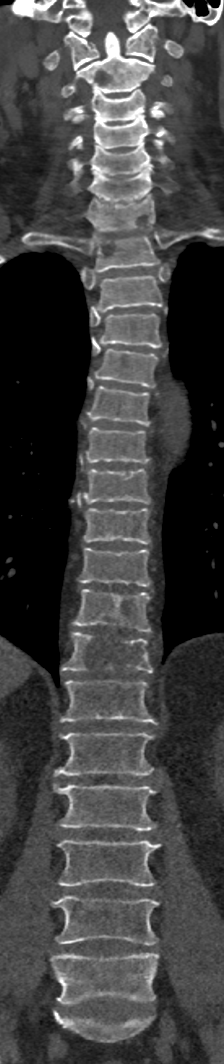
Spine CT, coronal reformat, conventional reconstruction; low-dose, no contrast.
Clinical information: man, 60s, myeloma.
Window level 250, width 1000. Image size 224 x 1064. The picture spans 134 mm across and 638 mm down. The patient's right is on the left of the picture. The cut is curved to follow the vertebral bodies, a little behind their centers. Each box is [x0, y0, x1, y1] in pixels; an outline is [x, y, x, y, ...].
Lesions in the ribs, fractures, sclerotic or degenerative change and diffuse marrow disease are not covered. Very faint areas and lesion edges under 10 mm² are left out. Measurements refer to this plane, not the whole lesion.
Vertebrae in view: C1 to L5.
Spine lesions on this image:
[{"label": "osteolytic lesion", "size": "10 x 9 mm", "location": "[94, 71, 110, 85]"},
{"label": "osteolytic lesion", "size": "4 x 3 mm", "location": "[111, 185, 116, 189]"},
{"label": "osteolytic lesion", "size": "11 x 8 mm", "location": "[136, 215, 148, 229]"},
{"label": "osteolytic lesion", "size": "11 x 8 mm", "location": "[101, 242, 114, 257]"},
{"label": "osteolytic lesion", "size": "8 x 4 mm", "location": "[120, 355, 127, 366]"},
{"label": "osteolytic lesion", "size": "5 x 4 mm", "location": "[131, 440, 138, 446]"},
{"label": "osteolytic lesion", "size": "11 x 6 mm", "location": "[131, 521, 140, 537]"},
{"label": "osteolytic lesion", "size": "10 x 6 mm", "location": "[121, 600, 130, 616]"},
{"label": "osteolytic lesion", "size": "36 x 19 mm", "location": "outline [98, 637, 112, 638, 128, 647, 140, 644, 142, 653, 138, 655, 140, 657, 139, 662, 134, 663, 131, 660, 121, 666, 114, 666, 110, 662, 104, 667, 87, 668, 84, 664, 83, 652, 88, 643]"},
{"label": "osteolytic lesion", "size": "4 x 3 mm", "location": "[133, 693, 139, 698]"},
{"label": "osteolytic lesion", "size": "17 x 10 mm", "location": "[114, 794, 141, 811]"},
{"label": "osteolytic lesion", "size": "8 x 6 mm", "location": "[133, 924, 145, 933]"}]